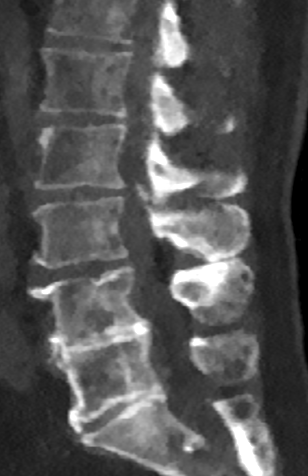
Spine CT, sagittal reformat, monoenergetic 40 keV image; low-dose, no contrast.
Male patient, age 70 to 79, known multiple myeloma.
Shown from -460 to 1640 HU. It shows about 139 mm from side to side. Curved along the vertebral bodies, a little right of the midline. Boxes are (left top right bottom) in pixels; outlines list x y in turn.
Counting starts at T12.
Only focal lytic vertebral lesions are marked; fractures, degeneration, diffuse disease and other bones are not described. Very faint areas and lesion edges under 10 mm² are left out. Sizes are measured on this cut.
The image shows T12 to L5.
Recorded lesions:
[{"label": "lytic lesion", "size": "8 x 5 mm", "location": "(57 55 70 70)"},
{"label": "lytic lesion", "size": "13 x 7 mm", "location": "(61 284 76 313)"},
{"label": "lytic lesion", "size": "12 x 10 mm", "location": "in 2 parts (size of the first), (87 310 114 331) and (109 279 125 289)"},
{"label": "lytic lesion", "size": "17 x 11 mm", "location": "(81 358 108 389)"},
{"label": "lytic lesion", "size": "8 x 7 mm", "location": "(121 340 136 356)"}]